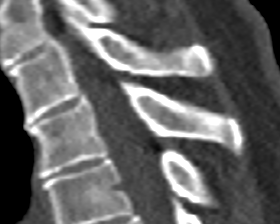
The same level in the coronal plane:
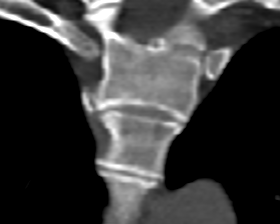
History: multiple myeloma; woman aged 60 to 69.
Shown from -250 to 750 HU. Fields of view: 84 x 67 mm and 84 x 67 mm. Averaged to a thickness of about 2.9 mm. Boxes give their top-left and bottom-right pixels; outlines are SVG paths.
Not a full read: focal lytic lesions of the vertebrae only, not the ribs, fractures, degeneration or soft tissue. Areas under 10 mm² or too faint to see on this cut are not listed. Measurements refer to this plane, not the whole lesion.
Spine CT, one level in sagittal and coronal reformats, conventional image; non-contrast, dual-layer spectral CT.
Thoracic spine.
The pictures are centered on T3. Neighbors in view: T1, T2, T4 and T5.
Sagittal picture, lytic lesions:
No lytic lesion is recorded on this cut.
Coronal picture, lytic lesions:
No focal lytic lesion is marked on this image.